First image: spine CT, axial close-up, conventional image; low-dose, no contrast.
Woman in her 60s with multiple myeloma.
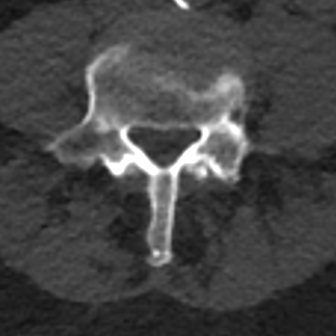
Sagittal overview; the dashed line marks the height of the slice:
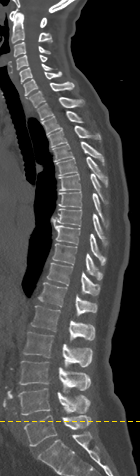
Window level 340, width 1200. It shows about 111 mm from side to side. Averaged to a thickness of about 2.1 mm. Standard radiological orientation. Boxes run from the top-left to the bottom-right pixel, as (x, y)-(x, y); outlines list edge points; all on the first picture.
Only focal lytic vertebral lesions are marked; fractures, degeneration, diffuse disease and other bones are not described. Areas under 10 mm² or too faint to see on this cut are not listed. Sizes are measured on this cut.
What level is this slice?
The slice passes through L5.
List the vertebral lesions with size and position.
No lytic lesion is recorded on this cut.